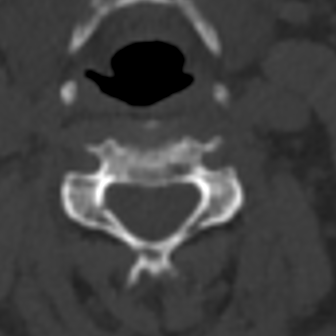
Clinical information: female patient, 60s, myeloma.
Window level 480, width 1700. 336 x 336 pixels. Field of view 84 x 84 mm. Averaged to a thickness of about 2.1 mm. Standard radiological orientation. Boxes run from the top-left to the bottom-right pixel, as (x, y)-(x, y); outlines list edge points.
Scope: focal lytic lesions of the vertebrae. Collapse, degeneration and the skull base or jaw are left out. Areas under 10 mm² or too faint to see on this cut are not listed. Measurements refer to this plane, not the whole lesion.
Transverse CT image centered on the spine, conventional image; low-dose, no contrast.
Cervical spine.
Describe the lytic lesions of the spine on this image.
No lytic lesion is recorded on this cut.